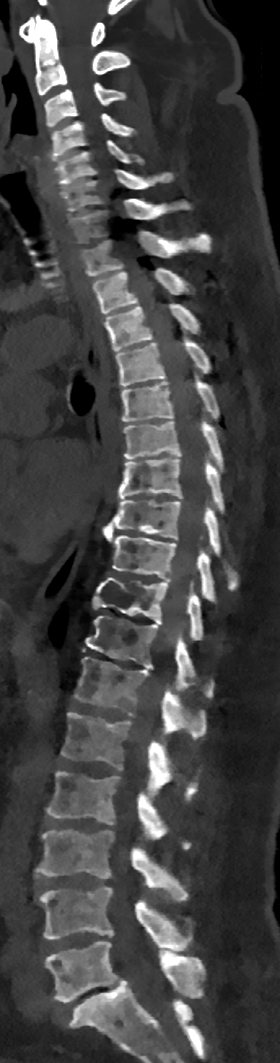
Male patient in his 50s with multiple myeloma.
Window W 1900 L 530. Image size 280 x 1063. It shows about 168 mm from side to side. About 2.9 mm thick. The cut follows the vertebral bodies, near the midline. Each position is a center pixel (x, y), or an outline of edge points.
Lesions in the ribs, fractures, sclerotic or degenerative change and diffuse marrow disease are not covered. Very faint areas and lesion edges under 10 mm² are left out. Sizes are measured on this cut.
Sagittal CT reformat of the spine, monoenergetic 40 keV image; low-dose, no contrast.
Vertebrae in view: C1 to L5.
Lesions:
8 x 5 mm osteolytic lesion, at center (71, 168). Osteolytic lesion, 4 x 3 mm, at center (72, 195). Osteolytic lesion, 5 x 4 mm, at center (125, 336). 5 x 4 mm osteolytic lesion, at center (132, 413). Osteolytic lesion, 17 x 8 mm, at center (140, 477). Osteolytic lesion, 6 x 4 mm, at center (137, 517). Osteolytic lesion, 8 x 6 mm, at center (130, 547). Osteolytic lesion, 6 x 3 mm, at center (133, 566). 32 x 15 mm osteolytic lesion, outline (109, 582) (114, 582) (125, 592) (128, 591) (126, 584) (134, 584) (145, 589) (141, 598) (145, 600) (147, 597) (150, 597) (152, 600) (149, 606) (143, 609) (140, 601) (133, 601) (127, 607) (120, 607) (103, 601) (100, 594) (103, 587). 10 x 9 mm osteolytic lesion, at center (129, 637). 8 x 5 mm osteolytic lesion, at center (94, 674). 6 x 5 mm osteolytic lesion, at center (119, 677). Osteolytic lesion, 12 x 6 mm, at center (79, 733). Osteolytic lesion, 10 x 9 mm, at center (68, 785). Osteolytic lesion, 6 x 5 mm, at center (53, 903). 6 x 5 mm osteolytic lesion, in 2 parts (size of the first), center (56, 963) and center (64, 978).
In all, 16 osteolytic lesions on this image. Largest: 32 x 15 mm.